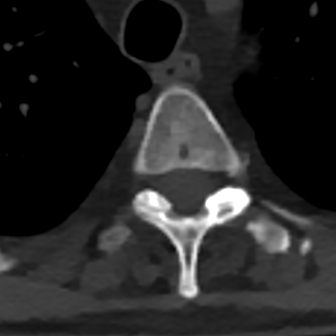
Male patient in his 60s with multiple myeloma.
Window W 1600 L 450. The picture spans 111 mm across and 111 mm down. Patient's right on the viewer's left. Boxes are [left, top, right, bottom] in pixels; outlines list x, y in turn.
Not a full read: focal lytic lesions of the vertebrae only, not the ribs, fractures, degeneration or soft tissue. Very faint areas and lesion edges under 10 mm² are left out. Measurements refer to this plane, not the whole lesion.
Transverse CT image centered on the spine, monoenergetic 40 keV image; low-dose, no contrast.
Region: thoracic spine.
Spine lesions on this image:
0.5 x 0.3 cm osteolytic lesion, at [179, 145, 187, 158].
Summary: one osteolytic lesion.